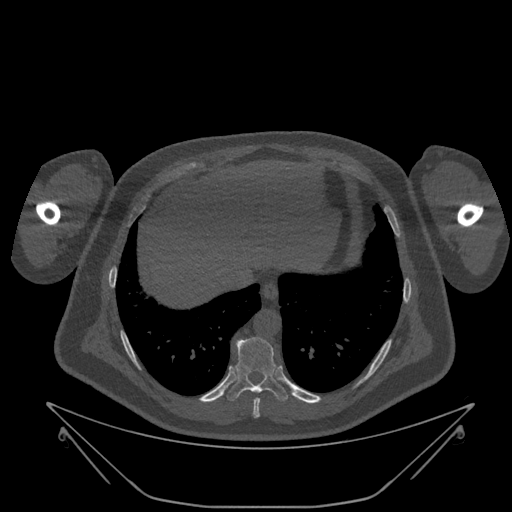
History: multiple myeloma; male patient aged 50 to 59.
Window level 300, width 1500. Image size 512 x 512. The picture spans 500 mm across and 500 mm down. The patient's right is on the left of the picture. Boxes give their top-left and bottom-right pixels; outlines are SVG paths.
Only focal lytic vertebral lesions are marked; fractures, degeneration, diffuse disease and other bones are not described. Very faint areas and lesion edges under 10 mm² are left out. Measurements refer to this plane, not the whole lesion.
Axial CT slice of the trunk, conventional image; non-contrast, dual-layer spectral CT.
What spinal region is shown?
Thoracic spine.
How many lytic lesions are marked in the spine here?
No focal lytic lesion is marked on this image.